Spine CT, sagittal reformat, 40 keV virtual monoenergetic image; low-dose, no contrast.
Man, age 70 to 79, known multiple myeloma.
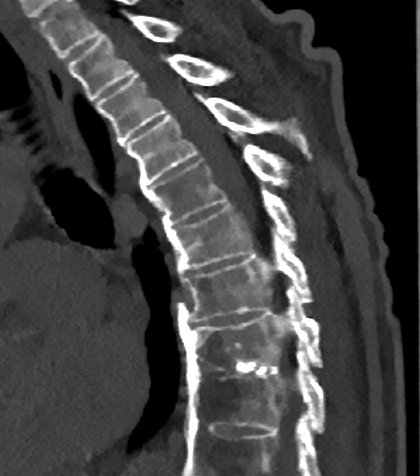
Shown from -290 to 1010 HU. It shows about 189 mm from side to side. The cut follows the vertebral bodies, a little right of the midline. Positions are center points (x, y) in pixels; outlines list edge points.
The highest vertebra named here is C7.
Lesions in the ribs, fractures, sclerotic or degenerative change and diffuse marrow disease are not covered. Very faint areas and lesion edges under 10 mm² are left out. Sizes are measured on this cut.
The image shows C7 to T10.
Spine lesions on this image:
Osteolytic lesion, 6 x 3 mm, at center (83, 69). 8 x 6 mm osteolytic lesion, at center (204, 285). 16 x 12 mm osteolytic lesion, at center (215, 348). Partly shown osteolytic lesion, outline (227, 379) (235, 379) (243, 396) (235, 401) (239, 409) (229, 416) (219, 417) (207, 429) (215, 439) (246, 442) (250, 457) (241, 456) (235, 460) (244, 475) (217, 475) (210, 466) (204, 475) (195, 461) (201, 420) (197, 415) (199, 384) (204, 380).
Summary: four osteolytic lesions.